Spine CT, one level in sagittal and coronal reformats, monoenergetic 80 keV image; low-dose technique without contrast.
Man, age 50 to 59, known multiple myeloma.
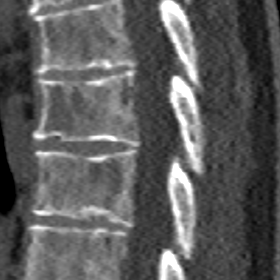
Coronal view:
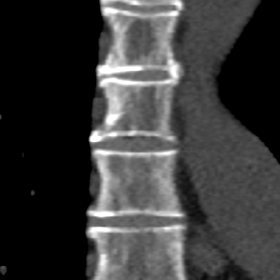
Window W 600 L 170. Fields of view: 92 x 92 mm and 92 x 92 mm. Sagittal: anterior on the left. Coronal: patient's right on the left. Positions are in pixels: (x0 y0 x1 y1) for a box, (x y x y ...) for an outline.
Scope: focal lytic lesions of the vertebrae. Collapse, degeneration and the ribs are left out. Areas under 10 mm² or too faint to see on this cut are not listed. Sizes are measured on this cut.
Region: thoracic spine.
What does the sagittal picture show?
| Finding | Size | Location |
|---|---|---|
| focal lytic lesion | 7 x 2 mm | (78 31 88 50) |
| focal lytic lesion | 7 x 4 mm | (95 28 113 43) |
| focal lytic lesion | 16 x 8 mm | (47 86 71 131) |
| focal lytic lesion | 9 x 3 mm | (72 87 83 112) |
| focal lytic lesion | 8 x 3 mm | (123 80 133 104) |
| focal lytic lesion | 10 x 5 mm | seen as 2 separate areas, of which the first was measured, (106 160 122 191) and (90 163 102 179) |
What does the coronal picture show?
| Label | Size on this cut | Position |
|---|---|---|
| focal lytic lesion | 15 x 9 mm | (125 20 152 63) |
| focal lytic lesion | 14 x 7 mm | (139 87 161 130) |
| focal lytic lesion | 7 x 4 mm | (125 188 138 207) |
| focal lytic lesion | 8 x 4 mm | (128 250 141 272) |
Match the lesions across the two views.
Sagittal (78 31 88 50) matches coronal (125 20 152 63); AP 3 mm, transverse 9 mm, craniocaudal 14 mm.
The lesion at (47 86 71 131) (sagittal) is the one at (139 87 161 130) (coronal): 8 mm front to back, 7 mm side to side, 15 mm tall.